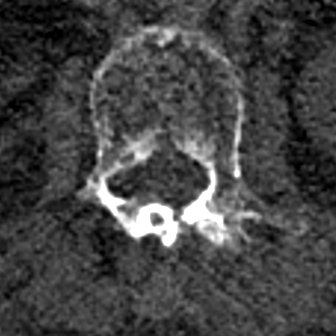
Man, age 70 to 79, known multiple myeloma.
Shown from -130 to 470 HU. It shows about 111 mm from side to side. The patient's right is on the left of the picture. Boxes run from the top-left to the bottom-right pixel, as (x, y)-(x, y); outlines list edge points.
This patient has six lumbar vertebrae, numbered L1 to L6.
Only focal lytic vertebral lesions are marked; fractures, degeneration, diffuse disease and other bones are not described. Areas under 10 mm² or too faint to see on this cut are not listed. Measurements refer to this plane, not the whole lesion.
Axial CT of the spine, zoomed in, standard (polyenergetic) image; low-dose, no contrast.
Region: lumbar spine.
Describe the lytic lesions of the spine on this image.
[{"label": "focal lytic lesion", "size": "22 x 8 mm", "location": "outline (147, 38) (160, 47) (177, 38) (178, 42) (183, 45) (182, 51) (200, 50) (207, 65) (200, 66) (199, 60) (195, 58) (195, 66) (186, 66) (172, 50) (159, 57) (144, 45)"}]